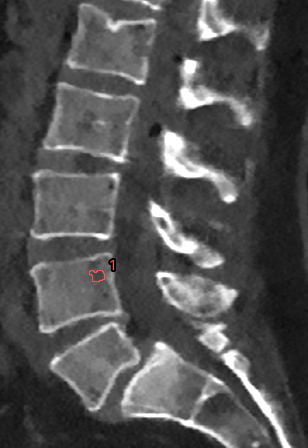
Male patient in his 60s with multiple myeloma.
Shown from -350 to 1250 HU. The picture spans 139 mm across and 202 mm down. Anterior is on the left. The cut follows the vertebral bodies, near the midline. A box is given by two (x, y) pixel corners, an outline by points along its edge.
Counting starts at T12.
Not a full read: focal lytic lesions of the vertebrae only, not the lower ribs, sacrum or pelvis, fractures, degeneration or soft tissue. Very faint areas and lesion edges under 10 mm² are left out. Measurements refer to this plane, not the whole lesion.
Sagittal reconstruction of a spine CT, 40 keV virtual monoenergetic image; unenhanced low-dose dual-energy scan.
The image shows T12 to L5.
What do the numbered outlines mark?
1. Osteolytic lesion, 7 by 4 mm, at (90, 271)-(103, 280).